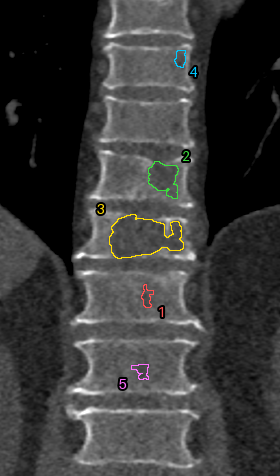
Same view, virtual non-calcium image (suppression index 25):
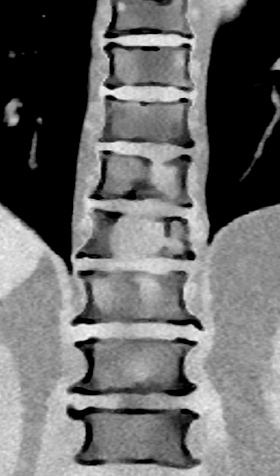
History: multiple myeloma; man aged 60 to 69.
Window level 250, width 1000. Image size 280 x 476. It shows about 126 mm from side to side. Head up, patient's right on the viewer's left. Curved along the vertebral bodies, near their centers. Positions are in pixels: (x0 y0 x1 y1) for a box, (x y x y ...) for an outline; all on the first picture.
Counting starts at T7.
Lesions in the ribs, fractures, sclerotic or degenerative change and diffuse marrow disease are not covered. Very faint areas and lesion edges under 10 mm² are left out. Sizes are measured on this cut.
First image: coronal reconstruction of a spine CT, standard (polyenergetic) image; non-contrast, dual-layer spectral CT.
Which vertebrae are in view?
Levels shown: T7 to L2.
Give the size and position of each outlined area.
1. 10 x 4 mm focal osteolytic lesion, at (142 285 152 306).
2. 19 x 13 mm focal osteolytic lesion, at (149 162 177 197).
3. 33 x 19 mm focal osteolytic lesion, outline (131 215 135 216 135 220 151 220 162 224 166 238 174 234 171 223 177 222 180 227 178 239 182 247 170 249 161 246 150 253 116 256 110 243 114 232 112 227 119 219).
4. 7 x 4 mm focal osteolytic lesion, at (175 51 184 66).
5. 9 x 6 mm focal osteolytic lesion, at (132 365 147 378).